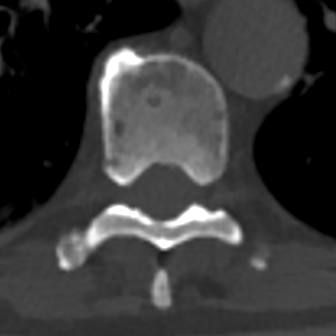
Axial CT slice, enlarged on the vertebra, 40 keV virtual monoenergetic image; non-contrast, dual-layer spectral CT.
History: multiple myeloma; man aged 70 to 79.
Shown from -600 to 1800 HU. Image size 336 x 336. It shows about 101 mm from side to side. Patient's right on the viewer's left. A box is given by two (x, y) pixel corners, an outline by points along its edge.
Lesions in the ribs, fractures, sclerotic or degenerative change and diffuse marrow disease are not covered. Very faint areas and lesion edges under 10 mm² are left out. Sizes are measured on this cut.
Thoracic spine.
Spine lesions on this image:
- 5 mm focal osteolytic lesion, at (115, 118)-(124, 135).
- 10 mm focal osteolytic lesion, outline (155, 72) (162, 75) (162, 83) (152, 81) (138, 90) (132, 89) (132, 85) (141, 76) (146, 77).